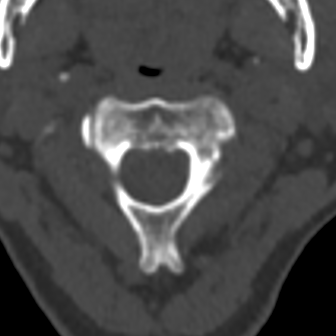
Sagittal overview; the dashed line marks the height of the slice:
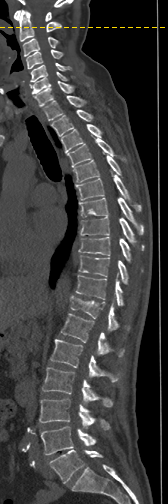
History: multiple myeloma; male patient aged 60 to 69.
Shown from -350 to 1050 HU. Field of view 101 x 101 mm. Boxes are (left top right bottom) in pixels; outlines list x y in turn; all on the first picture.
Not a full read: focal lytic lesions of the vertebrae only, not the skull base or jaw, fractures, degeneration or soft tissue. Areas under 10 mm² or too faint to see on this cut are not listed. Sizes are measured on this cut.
First image: spine CT, axial close-up, conventional reconstruction; unenhanced low-dose dual-energy scan.
The slice passes through C2.
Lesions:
| Finding | Size | Location |
|---|---|---|
| focal osteolytic lesion | 14 x 5 mm | outline (152 107 170 111 176 114 178 119 166 122 157 113 153 113 144 125 138 125 132 114) |